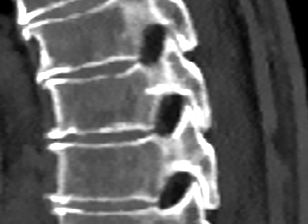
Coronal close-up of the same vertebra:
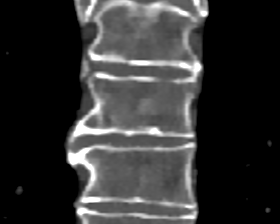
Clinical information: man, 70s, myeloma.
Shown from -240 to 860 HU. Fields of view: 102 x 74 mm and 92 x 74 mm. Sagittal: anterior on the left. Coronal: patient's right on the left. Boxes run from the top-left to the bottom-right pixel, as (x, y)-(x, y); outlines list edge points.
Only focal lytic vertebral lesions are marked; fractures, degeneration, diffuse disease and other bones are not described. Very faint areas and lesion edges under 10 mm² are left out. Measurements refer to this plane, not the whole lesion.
Sagittal and coronal CT close-ups of one vertebra, 40 keV virtual monoenergetic image; unenhanced low-dose dual-energy scan.
Thoracic spine.
The pictures are centered on T6. Also in view: T4, T5, T7 and T8.
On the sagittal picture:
No lytic lesion was outlined on this cut.
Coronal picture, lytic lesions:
No lytic lesion was outlined on this cut.